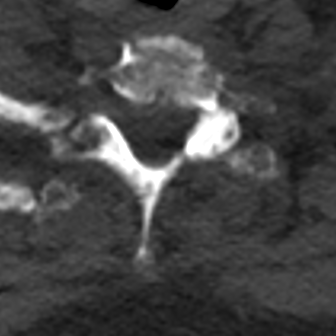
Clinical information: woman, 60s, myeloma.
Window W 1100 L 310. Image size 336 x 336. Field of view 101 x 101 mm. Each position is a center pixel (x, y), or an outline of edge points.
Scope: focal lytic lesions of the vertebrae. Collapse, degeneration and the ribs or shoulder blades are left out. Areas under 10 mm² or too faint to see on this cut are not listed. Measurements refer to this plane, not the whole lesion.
Axial CT of the spine, zoomed in, conventional image; non-contrast, dual-layer spectral CT.
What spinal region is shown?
Cervical and thoracic spine.
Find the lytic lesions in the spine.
No lytic lesion is recorded on this cut.